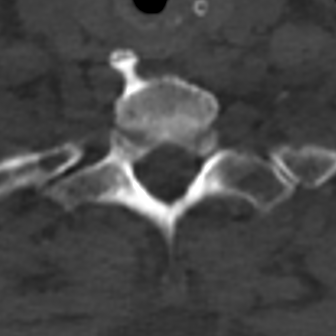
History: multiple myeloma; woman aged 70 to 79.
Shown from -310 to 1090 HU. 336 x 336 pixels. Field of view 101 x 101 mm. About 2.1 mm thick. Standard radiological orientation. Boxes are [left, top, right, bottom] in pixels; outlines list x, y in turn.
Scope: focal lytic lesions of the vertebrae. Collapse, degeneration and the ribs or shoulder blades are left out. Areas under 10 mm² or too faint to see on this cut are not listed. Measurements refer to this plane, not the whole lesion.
Transverse CT image centered on the spine, standard (polyenergetic) image; low-dose, no contrast.
Region: cervical and thoracic spine.
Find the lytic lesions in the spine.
No focal lytic lesion is marked on this image.